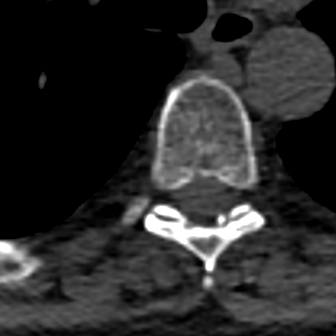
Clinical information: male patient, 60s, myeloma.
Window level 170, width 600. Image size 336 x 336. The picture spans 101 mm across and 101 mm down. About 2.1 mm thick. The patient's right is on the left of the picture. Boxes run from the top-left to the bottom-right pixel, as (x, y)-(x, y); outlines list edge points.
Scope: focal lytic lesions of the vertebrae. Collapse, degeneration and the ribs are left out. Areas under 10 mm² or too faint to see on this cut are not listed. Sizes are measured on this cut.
Axial CT of the spine, zoomed in, standard (polyenergetic) image; unenhanced low-dose dual-energy scan.
The slice lies in the thoracic spine.
The vertebra's cross-section is at (145, 73)-(263, 272).
Lesions:
| Finding | Size | Location |
|---|---|---|
| focal lytic lesion | 5 x 4 mm | (198, 154)-(211, 169) |